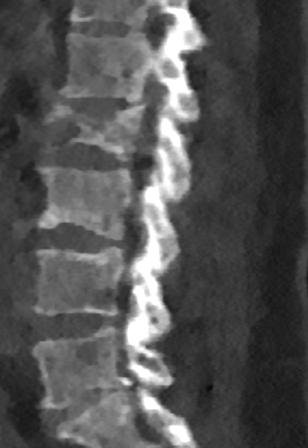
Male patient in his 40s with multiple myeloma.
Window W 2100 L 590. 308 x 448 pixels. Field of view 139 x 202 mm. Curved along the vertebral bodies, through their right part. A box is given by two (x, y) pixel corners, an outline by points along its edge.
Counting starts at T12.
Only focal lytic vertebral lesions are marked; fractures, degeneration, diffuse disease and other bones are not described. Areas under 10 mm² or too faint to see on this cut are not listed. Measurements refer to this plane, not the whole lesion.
Sagittal reconstruction of a spine CT, monoenergetic 40 keV image; non-contrast, dual-layer spectral CT.
Vertebrae in view: T12 to L5.
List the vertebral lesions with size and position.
Osteolytic lesion, 8 mm, at (80, 5)-(95, 17). 5 mm osteolytic lesion, at (122, 70)-(131, 77). Osteolytic lesion, 11 mm, seen as 2 separate areas, of which the first was measured, (59, 121)-(80, 141) and (94, 120)-(103, 129). Osteolytic lesion, 5 mm, at (104, 219)-(108, 230). Osteolytic lesion, 9 mm, at (96, 289)-(112, 303). 12 mm osteolytic lesion, at (76, 341)-(97, 364).
Total: six osteolytic lesions.